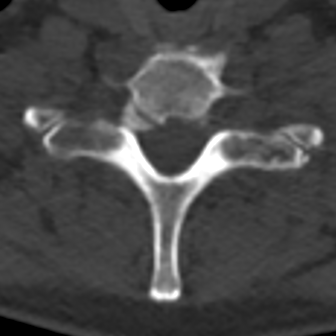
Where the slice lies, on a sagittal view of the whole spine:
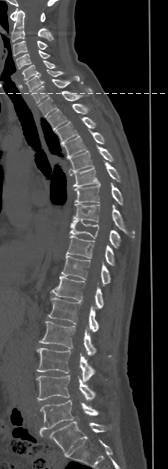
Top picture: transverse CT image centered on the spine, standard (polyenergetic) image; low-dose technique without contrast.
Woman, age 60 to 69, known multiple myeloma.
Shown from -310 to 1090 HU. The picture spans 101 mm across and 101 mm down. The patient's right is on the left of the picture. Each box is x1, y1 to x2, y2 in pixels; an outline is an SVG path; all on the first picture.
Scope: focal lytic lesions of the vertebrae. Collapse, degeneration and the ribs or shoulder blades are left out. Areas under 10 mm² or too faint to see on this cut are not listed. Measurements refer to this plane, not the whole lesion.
The slice cuts parts of C7 and T1.
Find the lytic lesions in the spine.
No lytic lesion was outlined on this cut.